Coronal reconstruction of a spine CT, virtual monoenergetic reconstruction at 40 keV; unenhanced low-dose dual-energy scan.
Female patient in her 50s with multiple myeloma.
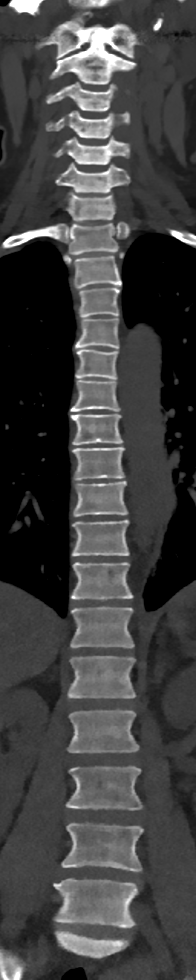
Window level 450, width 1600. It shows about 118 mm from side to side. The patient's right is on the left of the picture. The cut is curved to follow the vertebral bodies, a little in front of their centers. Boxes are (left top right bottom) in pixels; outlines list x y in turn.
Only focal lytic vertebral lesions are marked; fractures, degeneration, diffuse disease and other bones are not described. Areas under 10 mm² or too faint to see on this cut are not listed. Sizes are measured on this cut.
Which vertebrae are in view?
Levels shown: C1 to L5.
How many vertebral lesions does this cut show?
Three focal lytic lesions.
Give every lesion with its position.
Focal lytic lesion, 6 x 2 mm, at (91 67 101 70).
Focal lytic lesion, 8 x 4 mm, at (75 201 81 214).
Focal lytic lesion, 4 x 3 mm, at (84 433 90 438).